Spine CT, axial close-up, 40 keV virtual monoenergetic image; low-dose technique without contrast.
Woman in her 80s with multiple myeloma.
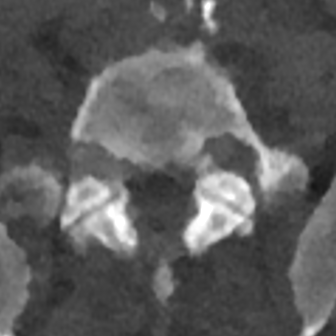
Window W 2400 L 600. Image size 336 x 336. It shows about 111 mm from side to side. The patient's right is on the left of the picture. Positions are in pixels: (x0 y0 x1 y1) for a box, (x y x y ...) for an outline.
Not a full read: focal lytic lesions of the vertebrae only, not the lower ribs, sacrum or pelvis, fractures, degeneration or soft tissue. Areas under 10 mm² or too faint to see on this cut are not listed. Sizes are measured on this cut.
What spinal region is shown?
Region: lumbar spine.
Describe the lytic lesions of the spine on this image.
No focal lytic lesion is marked on this image.